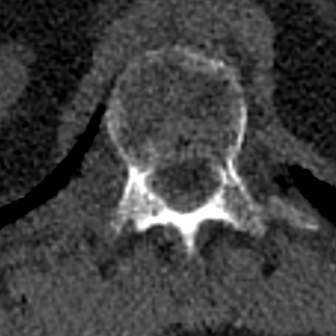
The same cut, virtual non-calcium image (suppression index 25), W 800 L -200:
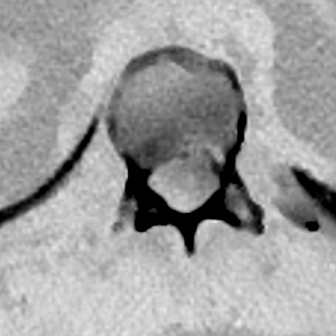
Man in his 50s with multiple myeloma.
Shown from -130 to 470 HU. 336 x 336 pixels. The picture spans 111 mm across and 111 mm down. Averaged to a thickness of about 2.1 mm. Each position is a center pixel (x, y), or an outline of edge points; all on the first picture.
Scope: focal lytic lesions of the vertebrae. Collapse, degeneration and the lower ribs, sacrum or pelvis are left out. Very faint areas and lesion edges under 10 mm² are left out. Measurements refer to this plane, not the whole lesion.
Top picture: axial CT slice, enlarged on the vertebra, monoenergetic 120 keV image; non-contrast, dual-layer spectral CT.
Region: lumbar spine.
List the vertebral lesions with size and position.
5 x 4 mm focal lytic lesion, at center (182, 143).
Summary: one focal lytic lesion.